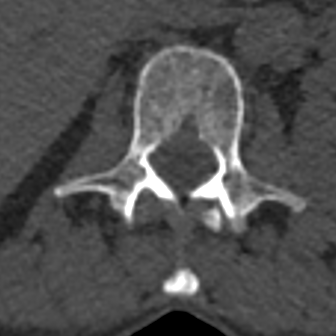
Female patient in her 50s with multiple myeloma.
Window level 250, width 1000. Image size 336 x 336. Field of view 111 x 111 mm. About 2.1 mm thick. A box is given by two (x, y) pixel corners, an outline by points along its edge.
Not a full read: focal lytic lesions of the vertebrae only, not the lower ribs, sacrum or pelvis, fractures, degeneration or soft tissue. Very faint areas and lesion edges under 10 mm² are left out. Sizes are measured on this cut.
Spine CT, axial close-up, standard (polyenergetic) image; unenhanced low-dose dual-energy scan.
Lumbar spine.
The vertebra's cross-section is at (54, 46)-(305, 226).
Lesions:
- 9 x 6 mm focal osteolytic lesion, outline (227, 79) (234, 87) (234, 99) (230, 106) (222, 103) (217, 97) (217, 89); attenuation near 80 HU.